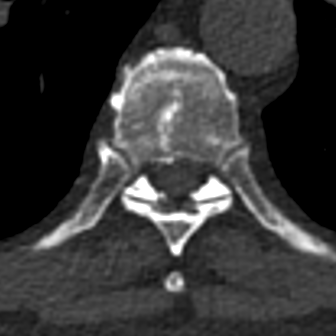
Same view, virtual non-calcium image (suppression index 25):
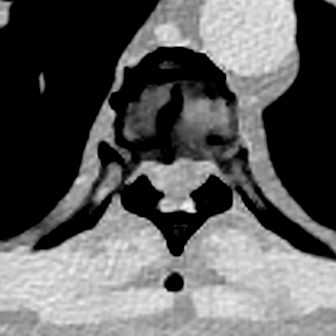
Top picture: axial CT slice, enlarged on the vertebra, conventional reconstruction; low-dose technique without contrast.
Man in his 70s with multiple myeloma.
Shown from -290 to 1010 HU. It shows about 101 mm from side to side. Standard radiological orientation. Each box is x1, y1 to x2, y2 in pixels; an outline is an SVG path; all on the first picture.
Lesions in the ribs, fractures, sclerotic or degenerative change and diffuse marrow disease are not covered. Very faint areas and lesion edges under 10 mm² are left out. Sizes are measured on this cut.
Region: thoracic spine.
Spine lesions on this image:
No lytic lesion was outlined on this cut.